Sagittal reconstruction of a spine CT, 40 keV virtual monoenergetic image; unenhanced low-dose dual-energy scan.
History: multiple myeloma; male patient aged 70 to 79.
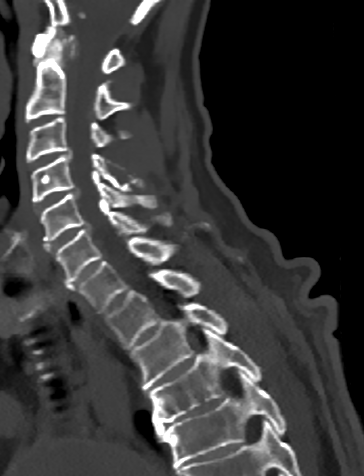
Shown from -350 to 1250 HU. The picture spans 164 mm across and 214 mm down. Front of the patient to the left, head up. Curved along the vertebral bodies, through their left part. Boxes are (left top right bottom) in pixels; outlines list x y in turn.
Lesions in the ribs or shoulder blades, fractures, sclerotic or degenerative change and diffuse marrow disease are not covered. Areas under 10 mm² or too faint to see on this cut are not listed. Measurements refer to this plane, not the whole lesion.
Levels shown: C1 to T5.
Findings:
- Osteolytic lesion, 6 by 4 mm, at (62 204 73 214).
- Osteolytic lesion, 8 by 5 mm, at (175 393 189 409).
- Osteolytic lesion, 7 by 5 mm, at (195 391 205 403).